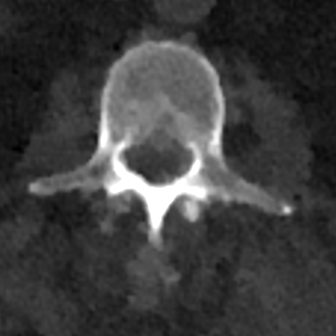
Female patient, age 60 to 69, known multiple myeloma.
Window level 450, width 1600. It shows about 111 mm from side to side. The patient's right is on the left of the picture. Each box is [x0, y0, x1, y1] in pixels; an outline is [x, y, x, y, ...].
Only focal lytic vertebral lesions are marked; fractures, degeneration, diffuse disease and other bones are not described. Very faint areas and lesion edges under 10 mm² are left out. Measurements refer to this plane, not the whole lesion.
Transverse CT image centered on the spine, 40 keV virtual monoenergetic image; low-dose technique without contrast.
The slice lies in the lumbar spine.
This is L3.
L3 lies at [30, 41, 292, 231].
Spine lesions on this image:
No lytic lesion is recorded on this cut.